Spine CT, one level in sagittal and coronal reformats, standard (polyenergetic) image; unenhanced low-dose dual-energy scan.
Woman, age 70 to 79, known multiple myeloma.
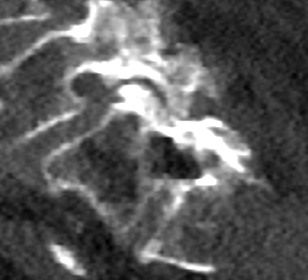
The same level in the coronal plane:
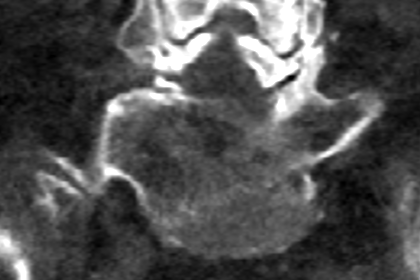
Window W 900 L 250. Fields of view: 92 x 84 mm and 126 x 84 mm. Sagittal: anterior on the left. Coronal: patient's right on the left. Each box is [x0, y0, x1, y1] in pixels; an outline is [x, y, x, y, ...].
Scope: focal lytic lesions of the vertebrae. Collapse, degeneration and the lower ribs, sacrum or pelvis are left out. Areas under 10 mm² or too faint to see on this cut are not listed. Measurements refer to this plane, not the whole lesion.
The pictures show the lumbar spine.
The pictures are centered on L5. Neighbors in view: L3 and L4.
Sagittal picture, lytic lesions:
1.7 x 1.3 cm focal lytic lesion, at [12, 47, 59, 95]. 2.3 x 1.3 cm focal lytic lesion, at [83, 141, 134, 202].
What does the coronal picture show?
1.6 x 1.2 cm focal lytic lesion, at [133, 142, 177, 192]. Focal lytic lesion, 1.5 x 1.1 cm, at [190, 117, 235, 156]. 1.9 x 1.2 cm focal lytic lesion, outline [341, 103, 352, 104, 357, 111, 362, 112, 361, 115, 357, 118, 345, 116, 339, 119, 337, 122, 341, 130, 335, 135, 332, 143, 321, 150, 312, 150, 310, 146, 314, 138, 306, 134, 302, 125, 318, 121, 301, 115, 312, 115, 316, 111, 335, 111, 340, 108].
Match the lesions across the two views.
The lesion at [83, 141, 134, 202] (sagittal) is the one at [133, 142, 177, 192] (coronal).